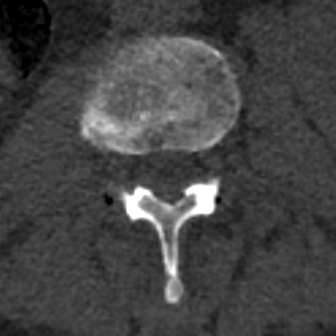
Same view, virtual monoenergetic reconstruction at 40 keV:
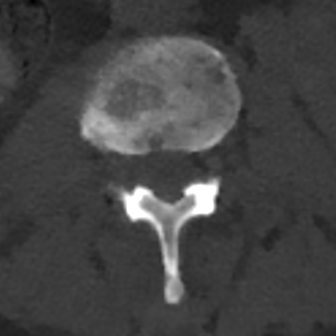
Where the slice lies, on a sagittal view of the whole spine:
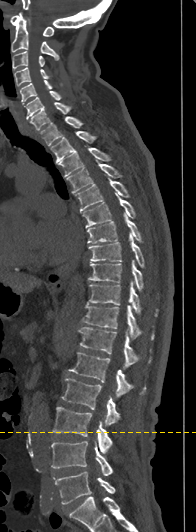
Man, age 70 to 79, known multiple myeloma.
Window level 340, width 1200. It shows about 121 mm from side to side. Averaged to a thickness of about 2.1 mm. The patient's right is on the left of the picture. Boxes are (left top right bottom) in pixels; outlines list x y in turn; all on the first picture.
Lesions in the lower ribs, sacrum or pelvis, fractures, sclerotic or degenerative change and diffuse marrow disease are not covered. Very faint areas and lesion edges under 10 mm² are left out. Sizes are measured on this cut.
First image: spine CT, axial close-up, standard (polyenergetic) image; non-contrast, dual-layer spectral CT.
The slice passes through L3.
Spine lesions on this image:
No lytic lesion is recorded on this cut.